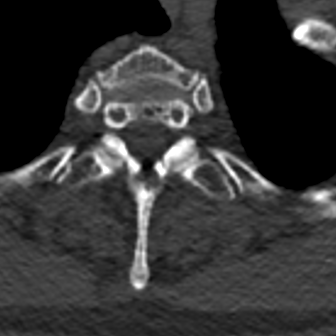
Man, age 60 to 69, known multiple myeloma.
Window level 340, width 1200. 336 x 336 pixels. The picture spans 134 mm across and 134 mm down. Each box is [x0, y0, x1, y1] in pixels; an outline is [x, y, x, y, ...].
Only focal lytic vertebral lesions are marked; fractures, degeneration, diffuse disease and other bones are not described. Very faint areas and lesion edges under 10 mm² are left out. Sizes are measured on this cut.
Spine CT, axial close-up, conventional image; low-dose technique without contrast.
Thoracic spine.
The slice cuts parts of T1, T2 and T3.
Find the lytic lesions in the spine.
Osteolytic lesion, 5 x 4 mm, at [112, 110, 122, 119].
In all, one osteolytic lesion on this image.